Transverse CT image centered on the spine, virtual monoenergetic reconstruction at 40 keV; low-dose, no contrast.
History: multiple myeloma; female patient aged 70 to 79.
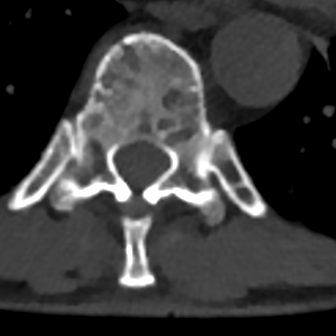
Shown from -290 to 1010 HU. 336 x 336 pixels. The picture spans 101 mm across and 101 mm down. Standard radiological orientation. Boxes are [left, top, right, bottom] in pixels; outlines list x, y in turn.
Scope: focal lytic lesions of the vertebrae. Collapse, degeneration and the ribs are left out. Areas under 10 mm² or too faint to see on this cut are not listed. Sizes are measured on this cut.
Region: thoracic spine.
Levels in the slice: T9 and T10.
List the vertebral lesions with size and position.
| Finding | Size | Location |
|---|---|---|
| lytic lesion | 13 by 6 mm | seen as 2 separate areas, of which the first was measured, outline [92, 141, 101, 148, 104, 166, 86, 181, 81, 181, 94, 167] and [89, 114, 103, 128] |
| lytic lesion | 6 by 4 mm | [102, 70, 116, 88] |
| lytic lesion | 9 by 5 mm | [121, 45, 139, 71] |
| lytic lesion | 6 by 3 mm | [157, 119, 175, 129] |
| lytic lesion | 7 by 5 mm | [162, 89, 180, 109] |
| lytic lesion | 9 by 4 mm | [165, 127, 193, 146] |